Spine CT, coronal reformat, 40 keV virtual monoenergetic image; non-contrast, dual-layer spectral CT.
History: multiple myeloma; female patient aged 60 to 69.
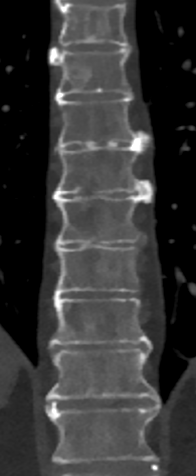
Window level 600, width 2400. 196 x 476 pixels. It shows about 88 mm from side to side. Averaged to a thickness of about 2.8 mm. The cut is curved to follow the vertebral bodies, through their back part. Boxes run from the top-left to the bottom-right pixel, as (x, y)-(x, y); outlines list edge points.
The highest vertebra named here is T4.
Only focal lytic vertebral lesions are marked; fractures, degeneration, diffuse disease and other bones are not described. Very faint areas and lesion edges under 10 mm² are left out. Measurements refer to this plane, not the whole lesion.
The image shows T4 to T12.
Lesions:
[{"label": "lytic lesion", "size": "13 by 4 mm", "location": "(109, 10)-(118, 38)"},
{"label": "lytic lesion", "size": "14 by 10 mm", "location": "in 2 parts (size of the first), (69, 207)-(97, 228) and (96, 151)-(105, 158)"},
{"label": "lytic lesion", "size": "7 by 4 mm", "location": "(112, 157)-(121, 171)"},
{"label": "lytic lesion", "size": "9 by 5 mm", "location": "(84, 255)-(94, 275)"},
{"label": "lytic lesion", "size": "10 by 5 mm", "location": "(67, 304)-(77, 326)"}]